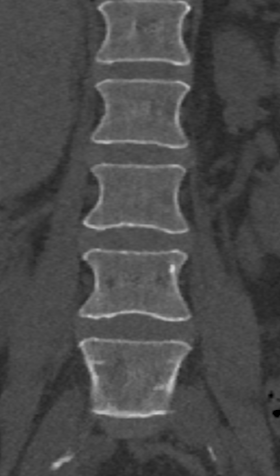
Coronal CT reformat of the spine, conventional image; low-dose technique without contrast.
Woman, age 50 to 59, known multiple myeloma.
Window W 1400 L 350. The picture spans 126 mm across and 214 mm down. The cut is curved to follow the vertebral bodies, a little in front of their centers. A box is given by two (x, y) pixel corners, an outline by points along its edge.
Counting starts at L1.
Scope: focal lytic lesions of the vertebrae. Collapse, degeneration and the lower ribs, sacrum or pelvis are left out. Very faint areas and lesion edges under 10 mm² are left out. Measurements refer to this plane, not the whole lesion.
Levels shown: L1 to L5.
Vertebrae:
L1: (96, 0)-(191, 65)
L2: (90, 79)-(189, 147)
L3: (83, 165)-(189, 231)
L4: (79, 249)-(191, 320)
L5: (79, 337)-(191, 417)
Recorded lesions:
Osteolytic lesion, 1.3 x 0.7 cm, at (136, 14)-(155, 42).
Osteolytic lesion, 1.1 x 0.8 cm, at (151, 99)-(174, 118).
Osteolytic lesion, 1.2 x 1.0 cm, at (99, 359)-(122, 382).